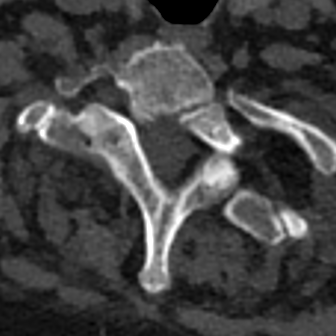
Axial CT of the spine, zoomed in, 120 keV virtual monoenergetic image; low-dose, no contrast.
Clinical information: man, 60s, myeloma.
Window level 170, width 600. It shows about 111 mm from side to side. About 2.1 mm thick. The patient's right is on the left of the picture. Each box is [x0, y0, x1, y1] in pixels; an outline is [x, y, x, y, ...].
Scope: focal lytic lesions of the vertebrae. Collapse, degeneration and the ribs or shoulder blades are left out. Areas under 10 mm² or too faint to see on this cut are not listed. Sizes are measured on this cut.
Cervical and thoracic spine.
Levels in the slice: C7, T1 and T2.
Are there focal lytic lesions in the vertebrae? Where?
No focal lytic lesion is marked on this image.